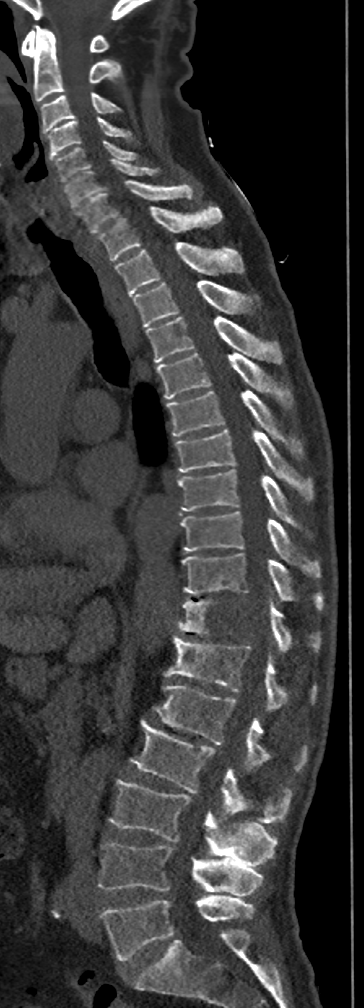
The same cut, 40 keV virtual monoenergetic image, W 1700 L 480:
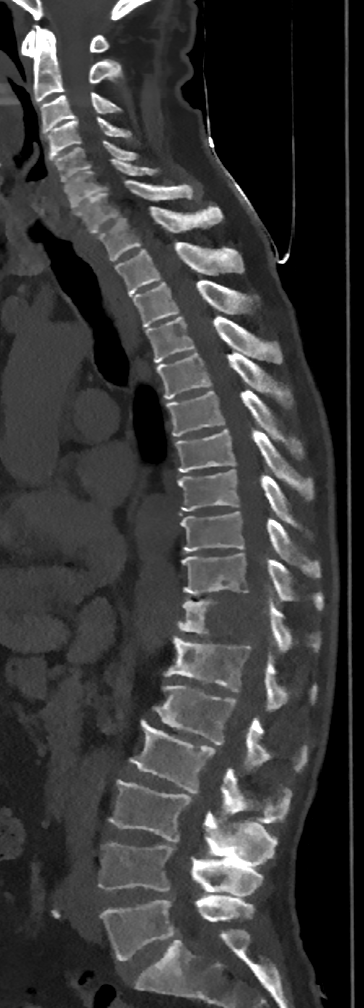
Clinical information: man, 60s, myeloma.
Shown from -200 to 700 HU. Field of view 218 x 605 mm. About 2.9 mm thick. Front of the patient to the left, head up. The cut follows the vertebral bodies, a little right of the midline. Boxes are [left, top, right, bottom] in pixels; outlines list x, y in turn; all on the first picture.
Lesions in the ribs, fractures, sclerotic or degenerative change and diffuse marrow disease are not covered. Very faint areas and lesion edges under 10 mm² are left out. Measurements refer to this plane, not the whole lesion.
Top picture: spine CT, sagittal reformat, conventional reconstruction; non-contrast, dual-layer spectral CT.
Levels shown: C1 to L5.
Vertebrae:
C1: [22, 25, 107, 56]; C2: [33, 27, 120, 101]; C3: [40, 93, 120, 132]; C4: [48, 117, 132, 157]; C5: [55, 140, 136, 181]; C6: [64, 159, 159, 207]; C7: [77, 180, 192, 232]; T1: [99, 206, 223, 259]; T2: [115, 242, 242, 295]; T3: [133, 281, 245, 326]; T4: [146, 316, 281, 363]; T5: [157, 353, 291, 407]; T6: [167, 391, 302, 457]; T7: [175, 431, 312, 499]; T8: [178, 470, 294, 522]; T9: [181, 513, 319, 576]; T10: [182, 554, 322, 609]; T11: [178, 600, 319, 650]; T12: [164, 636, 315, 710]; L1: [155, 686, 306, 770]; L2: [131, 720, 291, 822]; L3: [110, 779, 276, 865]; L4: [98, 842, 262, 895]; L5: [101, 895, 253, 960]
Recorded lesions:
5 mm focal lytic lesion, at [44, 76, 51, 82]. Focal lytic lesion, 12 mm, at [173, 323, 188, 337]. Focal lytic lesion, 28 mm, outline [234, 600, 244, 603, 242, 630, 239, 633, 209, 632, 204, 621, 209, 607, 219, 602]. Focal lytic lesion, 8 mm, at [183, 650, 193, 661]. Focal lytic lesion, 10 mm, at [210, 874, 225, 885].
In all, five focal lytic lesions on this image. Largest: 28 mm.